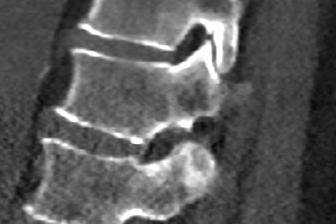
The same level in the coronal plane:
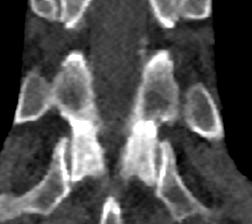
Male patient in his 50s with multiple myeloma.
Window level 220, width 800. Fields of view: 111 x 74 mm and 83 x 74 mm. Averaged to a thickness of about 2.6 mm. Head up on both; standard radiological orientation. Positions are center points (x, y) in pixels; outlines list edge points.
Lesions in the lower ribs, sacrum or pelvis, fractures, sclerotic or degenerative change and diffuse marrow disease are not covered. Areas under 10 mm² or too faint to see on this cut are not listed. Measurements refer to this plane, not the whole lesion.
Sagittal and coronal CT close-ups of one vertebra, conventional image; non-contrast, dual-layer spectral CT.
Region: thoracic and lumbar spine.
The pictures are centered on T12. Neighbors in view: T11 and L1.
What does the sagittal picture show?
- Focal osteolytic lesion, 10 mm, at center (191, 100).
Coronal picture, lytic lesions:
Focal osteolytic lesion, 7 mm, at center (69, 97).
Focal osteolytic lesion, 8 mm, at center (157, 100).
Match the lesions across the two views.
The lesion at center (191, 100) (sagittal) is the one at center (157, 100) (coronal): 9 mm front to back, 7 mm side to side, 6 mm tall.